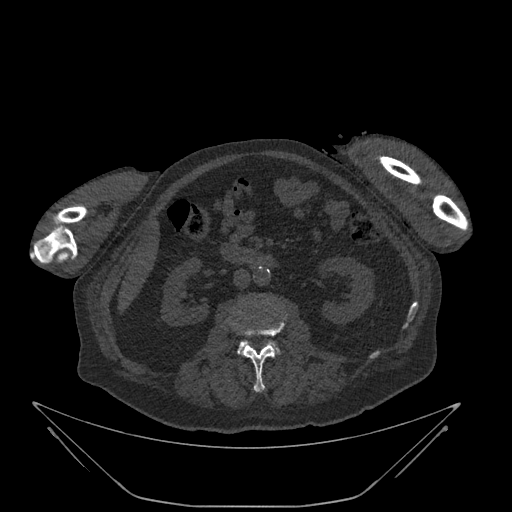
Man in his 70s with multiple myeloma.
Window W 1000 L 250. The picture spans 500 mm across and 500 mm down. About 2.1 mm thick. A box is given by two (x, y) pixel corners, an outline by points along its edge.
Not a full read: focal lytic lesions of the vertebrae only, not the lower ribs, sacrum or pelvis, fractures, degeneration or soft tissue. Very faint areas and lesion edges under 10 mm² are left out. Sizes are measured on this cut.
CT, axial slice, full field of view, conventional reconstruction; low-dose, no contrast.
The slice lies in the lumbar spine.
Vertebra: (242, 324)-(283, 391).
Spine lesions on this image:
No lytic lesion was outlined on this cut.